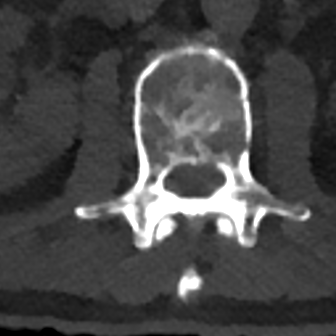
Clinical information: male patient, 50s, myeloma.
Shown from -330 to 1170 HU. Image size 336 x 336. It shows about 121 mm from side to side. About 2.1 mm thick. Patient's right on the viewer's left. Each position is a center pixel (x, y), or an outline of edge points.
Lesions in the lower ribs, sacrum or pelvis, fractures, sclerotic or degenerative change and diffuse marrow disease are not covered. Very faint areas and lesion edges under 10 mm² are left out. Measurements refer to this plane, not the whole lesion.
Transverse CT image centered on the spine, virtual monoenergetic reconstruction at 40 keV; low-dose, no contrast.
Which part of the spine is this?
Lumbar spine.
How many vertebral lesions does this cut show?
Two osteolytic lesions.
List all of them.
- 19 mm osteolytic lesion, in 4 parts (size of the first), outline (160, 65) (170, 65) (171, 73) (179, 77) (177, 86) (170, 89) (174, 97) (192, 100) (192, 103) (181, 114) (169, 112) (162, 101) (149, 103) (141, 100) (144, 81), center (226, 141), center (154, 138) and outline (199, 54) (205, 57) (206, 66) (209, 68) (221, 63) (235, 77) (240, 87) (239, 91) (234, 93) (227, 88) (222, 76) (211, 77) (200, 90) (197, 90) (196, 71) (198, 68) (194, 57).
- 7 mm osteolytic lesion, at center (187, 145).